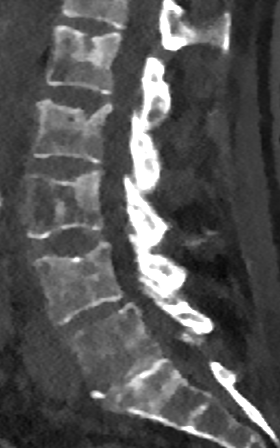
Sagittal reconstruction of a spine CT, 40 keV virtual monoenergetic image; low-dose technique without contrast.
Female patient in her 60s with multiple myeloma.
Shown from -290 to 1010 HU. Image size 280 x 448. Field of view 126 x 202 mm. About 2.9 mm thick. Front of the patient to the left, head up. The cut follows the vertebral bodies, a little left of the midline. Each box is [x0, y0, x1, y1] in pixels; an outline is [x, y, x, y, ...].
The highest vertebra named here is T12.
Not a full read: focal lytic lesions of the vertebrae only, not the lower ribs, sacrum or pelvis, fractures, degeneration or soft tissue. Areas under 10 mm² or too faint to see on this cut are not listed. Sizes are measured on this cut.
Levels shown: T12 to L5.
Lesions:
[{"label": "focal lytic lesion", "size": "13 x 6 mm", "location": "[51, 54, 70, 80]"},
{"label": "focal lytic lesion", "size": "8 x 5 mm", "location": "[50, 131, 65, 143]"},
{"label": "focal lytic lesion", "size": "32 x 20 mm", "location": "outline [39, 181, 50, 188, 54, 188, 56, 185, 70, 186, 74, 192, 76, 204, 83, 210, 83, 213, 95, 214, 98, 220, 87, 223, 80, 221, 75, 216, 73, 221, 67, 222, 68, 214, 64, 201, 54, 197, 51, 202, 54, 205, 52, 223, 45, 225, 42, 220, 37, 222, 34, 217, 34, 206, 37, 204, 34, 200, 34, 190, 40, 183]"},
{"label": "focal lytic lesion", "size": "5 x 4 mm", "location": "[40, 262, 49, 272]"},
{"label": "focal lytic lesion", "size": "9 x 6 mm", "location": "in 2 parts (size of the first), [77, 262, 96, 274] and [97, 249, 106, 261]"}]